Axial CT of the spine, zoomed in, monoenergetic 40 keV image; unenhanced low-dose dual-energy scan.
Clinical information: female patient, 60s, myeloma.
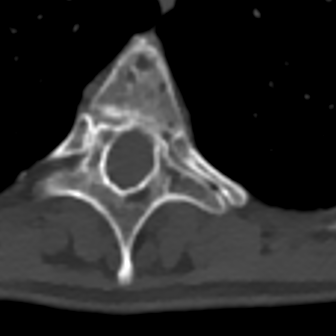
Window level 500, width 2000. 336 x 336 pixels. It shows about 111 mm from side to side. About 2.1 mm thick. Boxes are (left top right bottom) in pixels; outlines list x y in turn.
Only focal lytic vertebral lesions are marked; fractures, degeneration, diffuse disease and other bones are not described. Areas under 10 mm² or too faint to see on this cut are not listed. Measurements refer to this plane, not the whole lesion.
Region: thoracic spine.
Levels in the slice: T3 and T4.
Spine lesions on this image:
| Label | Size on this cut | Position |
|---|---|---|
| osteolytic lesion | 6 by 5 mm | (136 54 153 71) |